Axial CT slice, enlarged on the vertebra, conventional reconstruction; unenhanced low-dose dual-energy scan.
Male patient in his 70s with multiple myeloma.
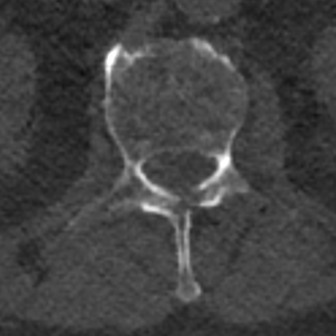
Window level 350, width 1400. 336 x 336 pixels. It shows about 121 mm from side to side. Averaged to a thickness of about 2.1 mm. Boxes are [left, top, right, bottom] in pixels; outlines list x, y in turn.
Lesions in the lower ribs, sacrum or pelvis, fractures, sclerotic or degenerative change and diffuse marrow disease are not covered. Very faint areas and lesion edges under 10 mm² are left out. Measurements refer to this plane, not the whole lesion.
Lumbar spine.
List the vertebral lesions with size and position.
[{"label": "lytic lesion", "size": "8 x 6 mm", "location": "[122, 123, 144, 140]"},
{"label": "lytic lesion", "size": "7 x 6 mm", "location": "[149, 60, 164, 78]"},
{"label": "lytic lesion", "size": "5 x 4 mm", "location": "[208, 119, 221, 129]"}]